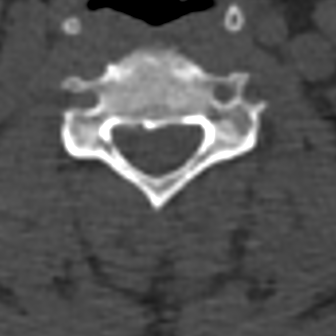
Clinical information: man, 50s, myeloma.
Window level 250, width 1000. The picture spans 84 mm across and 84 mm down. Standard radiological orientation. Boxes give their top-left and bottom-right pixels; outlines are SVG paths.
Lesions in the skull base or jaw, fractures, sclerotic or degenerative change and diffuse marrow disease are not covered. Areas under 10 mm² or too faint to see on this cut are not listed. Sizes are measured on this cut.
Transverse CT image centered on the spine, conventional image; low-dose technique without contrast.
Region: cervical spine.
The slice passes through C4.
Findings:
No lytic lesion is recorded on this cut.